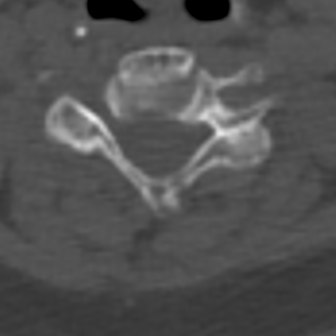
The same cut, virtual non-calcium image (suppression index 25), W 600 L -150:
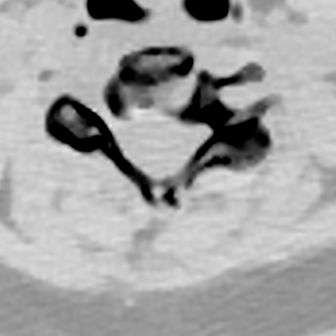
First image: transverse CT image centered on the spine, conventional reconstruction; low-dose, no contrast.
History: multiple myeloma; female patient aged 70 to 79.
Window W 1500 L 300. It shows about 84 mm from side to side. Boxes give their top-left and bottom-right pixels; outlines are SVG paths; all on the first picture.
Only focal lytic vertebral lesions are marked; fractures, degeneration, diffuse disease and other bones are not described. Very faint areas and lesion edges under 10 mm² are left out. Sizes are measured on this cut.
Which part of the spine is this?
Region: cervical spine.
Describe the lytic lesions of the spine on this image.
No focal lytic lesion is marked on this image.